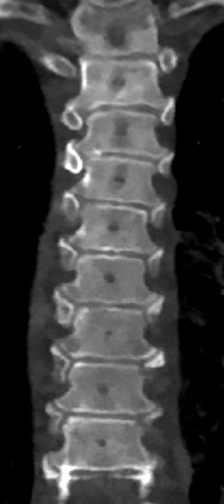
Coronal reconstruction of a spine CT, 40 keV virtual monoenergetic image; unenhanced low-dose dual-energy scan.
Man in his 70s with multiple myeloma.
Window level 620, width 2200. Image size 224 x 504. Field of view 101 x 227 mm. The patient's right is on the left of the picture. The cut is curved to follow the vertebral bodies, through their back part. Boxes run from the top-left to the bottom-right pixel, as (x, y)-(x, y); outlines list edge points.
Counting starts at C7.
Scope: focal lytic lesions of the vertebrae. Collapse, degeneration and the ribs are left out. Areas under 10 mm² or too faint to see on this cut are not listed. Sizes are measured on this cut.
Vertebrae in view: C7 to T10.
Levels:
C7: (85, 0)-(132, 7); T1: (71, 0)-(157, 56); T2: (76, 57)-(163, 108); T3: (78, 110)-(163, 157); T4: (77, 157)-(157, 204); T5: (71, 204)-(153, 252); T6: (67, 255)-(153, 304); T7: (62, 308)-(155, 358); T8: (56, 362)-(151, 413); T9: (54, 417)-(155, 473); T10: (58, 474)-(150, 503)
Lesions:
| Label | Size on this cut | Position |
|---|---|---|
| focal lytic lesion | partly visible | outline (104, 476) (137, 482) (139, 503) (65, 503) (71, 494) (70, 484) (79, 480) (92, 479) (99, 485) |